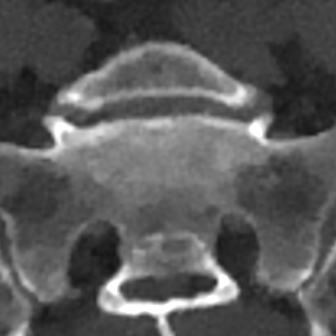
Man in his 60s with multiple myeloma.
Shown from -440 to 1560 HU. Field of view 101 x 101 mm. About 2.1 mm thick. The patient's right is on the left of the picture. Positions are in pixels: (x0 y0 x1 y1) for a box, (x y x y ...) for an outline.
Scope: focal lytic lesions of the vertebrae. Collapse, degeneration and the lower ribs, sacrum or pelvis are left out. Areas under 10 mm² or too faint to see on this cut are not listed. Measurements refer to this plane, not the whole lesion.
Transverse CT image centered on the spine, 40 keV virtual monoenergetic image; unenhanced low-dose dual-energy scan.
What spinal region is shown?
The slice lies in the lumbar spine.
The vertebra's cross-section is at (59 45 252 109).
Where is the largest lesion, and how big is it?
No lytic lesion was outlined on this cut.